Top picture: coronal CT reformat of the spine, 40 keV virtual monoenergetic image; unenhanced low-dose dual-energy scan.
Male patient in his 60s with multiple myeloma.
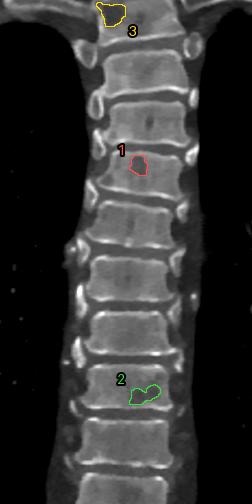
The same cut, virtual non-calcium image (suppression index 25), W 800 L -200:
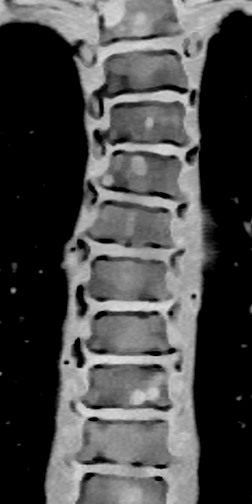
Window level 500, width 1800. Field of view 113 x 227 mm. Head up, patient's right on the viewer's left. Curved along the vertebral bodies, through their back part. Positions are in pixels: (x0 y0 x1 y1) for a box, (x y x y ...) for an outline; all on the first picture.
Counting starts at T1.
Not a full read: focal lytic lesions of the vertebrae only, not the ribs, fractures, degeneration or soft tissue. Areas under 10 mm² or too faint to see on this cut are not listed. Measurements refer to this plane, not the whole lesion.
Levels shown: T1 to T10.
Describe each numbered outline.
1. 10 mm lytic lesion, at (130 156 146 174).
2. Lytic lesion, 15 mm, at (130 385 159 403).
3. 13 mm lytic lesion, at (97 3 124 25).